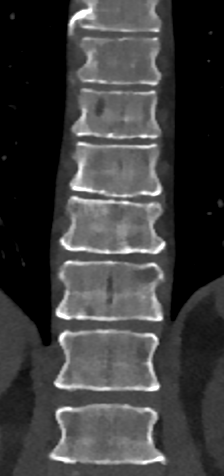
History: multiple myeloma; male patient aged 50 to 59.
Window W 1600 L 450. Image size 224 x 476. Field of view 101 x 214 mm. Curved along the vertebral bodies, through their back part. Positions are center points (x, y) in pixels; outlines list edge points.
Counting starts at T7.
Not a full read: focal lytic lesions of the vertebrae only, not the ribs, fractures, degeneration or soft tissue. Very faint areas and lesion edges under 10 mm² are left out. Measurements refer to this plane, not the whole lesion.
Spine CT, coronal reformat, 40 keV virtual monoenergetic image; low-dose, no contrast.
The image shows T7 to L2.
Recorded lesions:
| Label | Size on this cut | Position |
|---|---|---|
| focal lytic lesion | 8 x 4 mm | center (99, 107) |
| focal lytic lesion | 5 x 3 mm | center (146, 101) |
| focal lytic lesion | 4 x 3 mm | center (89, 311) |
| focal lytic lesion | 7 x 3 mm | center (109, 284) |
| focal lytic lesion | 10 x 6 mm | center (145, 274) |
| focal lytic lesion | 7 x 4 mm | center (141, 353) |
| focal lytic lesion | 8 x 6 mm | center (72, 431) |